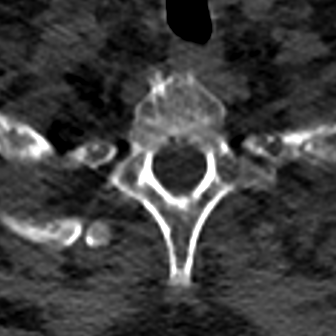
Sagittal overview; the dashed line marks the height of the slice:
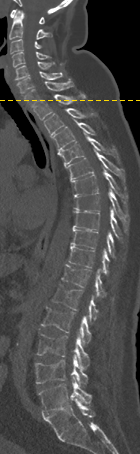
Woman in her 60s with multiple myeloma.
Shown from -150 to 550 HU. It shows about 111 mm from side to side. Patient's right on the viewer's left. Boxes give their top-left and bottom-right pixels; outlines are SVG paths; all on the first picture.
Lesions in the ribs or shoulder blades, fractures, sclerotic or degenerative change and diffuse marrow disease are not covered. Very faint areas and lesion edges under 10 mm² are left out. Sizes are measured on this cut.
First image: transverse CT image centered on the spine, standard (polyenergetic) image; non-contrast, dual-layer spectral CT.
Levels in the slice: C7 and T1.
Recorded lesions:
4 x 4 mm focal lytic lesion, at x1=141 y1=102 x2=152 y2=114. Focal lytic lesion, 6 x 4 mm, at x1=204 y1=97 x2=217 y2=112.
Summary: two focal lytic lesions.